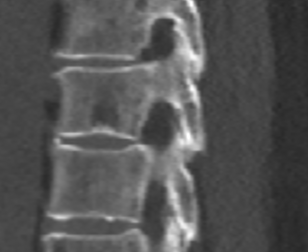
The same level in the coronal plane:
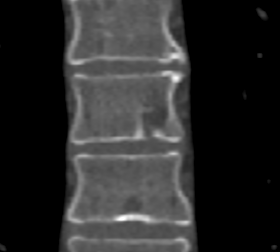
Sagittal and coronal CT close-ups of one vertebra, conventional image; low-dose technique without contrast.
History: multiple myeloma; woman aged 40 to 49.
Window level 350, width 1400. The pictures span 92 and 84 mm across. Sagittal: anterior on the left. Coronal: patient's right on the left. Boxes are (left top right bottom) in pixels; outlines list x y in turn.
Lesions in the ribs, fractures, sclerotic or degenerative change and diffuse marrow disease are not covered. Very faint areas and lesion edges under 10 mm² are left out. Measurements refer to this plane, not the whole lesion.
Region: thoracic spine.
The pictures are centered on T9. Neighbors in view: T8, T10 and T11.
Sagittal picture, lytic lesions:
[{"label": "lytic lesion", "size": "16 x 9 mm", "location": "outline (99 81 123 81 125 84 123 90 116 95 117 103 114 105 121 117 121 123 117 127 93 123 92 108 96 101 96 87)"}]
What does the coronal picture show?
[{"label": "lytic lesion", "size": "17 x 8 mm", "location": "outline (149 85 165 85 165 105 168 109 164 125 153 130 151 138 145 135 143 127 143 114 152 111 150 106 143 104 146 94 152 90)"},
{"label": "lytic lesion", "size": "6 x 4 mm", "location": "(123 197 142 210)"}]
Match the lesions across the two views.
Sagittal (92 81 125 127) matches coronal (143 85 168 138); AP 10 mm, transverse 8 mm, craniocaudal 16 mm.